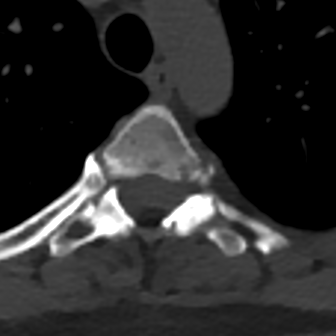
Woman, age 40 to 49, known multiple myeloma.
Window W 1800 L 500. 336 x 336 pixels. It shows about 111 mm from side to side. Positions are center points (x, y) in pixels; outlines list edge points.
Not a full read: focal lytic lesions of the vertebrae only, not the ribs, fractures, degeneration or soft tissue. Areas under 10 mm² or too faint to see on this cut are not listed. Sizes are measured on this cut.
Axial CT of the spine, zoomed in, monoenergetic 40 keV image; low-dose technique without contrast.
Thoracic spine.
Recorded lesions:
No lytic lesion was outlined on this cut.